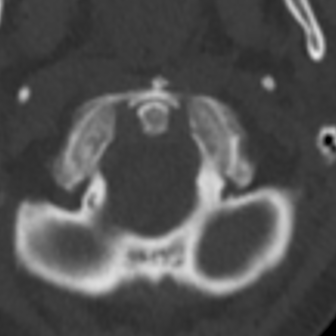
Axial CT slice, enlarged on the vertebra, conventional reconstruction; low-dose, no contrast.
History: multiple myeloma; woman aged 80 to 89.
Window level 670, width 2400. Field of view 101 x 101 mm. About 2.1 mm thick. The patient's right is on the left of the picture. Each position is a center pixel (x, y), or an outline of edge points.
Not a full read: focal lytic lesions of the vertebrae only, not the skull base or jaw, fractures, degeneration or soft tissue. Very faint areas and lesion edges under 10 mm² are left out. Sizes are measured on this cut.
Levels in the slice: C1 and C2.
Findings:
No lytic lesion is recorded on this cut.